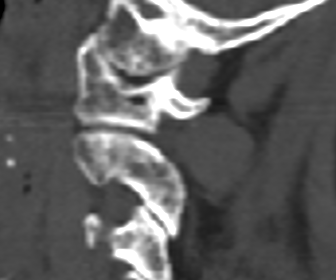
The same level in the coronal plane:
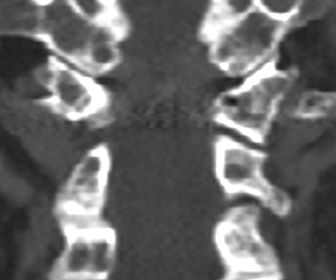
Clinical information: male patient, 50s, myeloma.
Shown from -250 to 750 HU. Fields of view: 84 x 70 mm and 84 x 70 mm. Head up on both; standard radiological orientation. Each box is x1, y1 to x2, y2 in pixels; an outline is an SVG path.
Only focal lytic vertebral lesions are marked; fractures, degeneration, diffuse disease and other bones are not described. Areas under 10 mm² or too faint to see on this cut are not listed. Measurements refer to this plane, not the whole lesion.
Two enlarged CT reformats of a vertebra, sagittal then coronal, conventional reconstruction; low-dose technique without contrast.
The pictures show the cervical spine.
The pictures are centered on C2. Neighbors in view: C1 and C3.
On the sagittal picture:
- Osteolytic lesion, 5 by 3 mm, at x1=126 y1=163 x2=145 y2=176.
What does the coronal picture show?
Osteolytic lesion, 5 by 3 mm, at x1=228 y1=164 x2=247 y2=177.
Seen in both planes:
The lesion at x1=126 y1=163 x2=145 y2=176 (sagittal) is the one at x1=228 y1=164 x2=247 y2=177 (coronal): 5 mm front to back, 5 mm side to side, 3 mm tall.